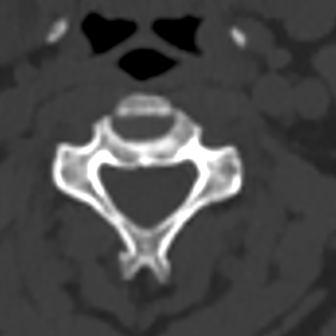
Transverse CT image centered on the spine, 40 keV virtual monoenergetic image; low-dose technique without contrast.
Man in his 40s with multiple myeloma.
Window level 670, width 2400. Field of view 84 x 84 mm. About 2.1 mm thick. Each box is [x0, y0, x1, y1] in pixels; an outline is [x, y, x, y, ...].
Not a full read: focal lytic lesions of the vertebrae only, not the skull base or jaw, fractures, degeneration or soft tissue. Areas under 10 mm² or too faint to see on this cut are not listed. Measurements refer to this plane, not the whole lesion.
Cervical spine.
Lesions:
No lytic lesion is recorded on this cut.